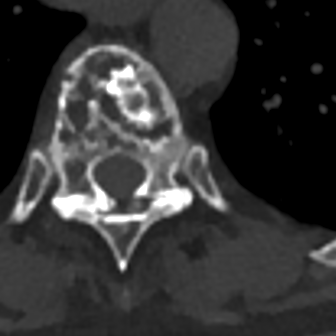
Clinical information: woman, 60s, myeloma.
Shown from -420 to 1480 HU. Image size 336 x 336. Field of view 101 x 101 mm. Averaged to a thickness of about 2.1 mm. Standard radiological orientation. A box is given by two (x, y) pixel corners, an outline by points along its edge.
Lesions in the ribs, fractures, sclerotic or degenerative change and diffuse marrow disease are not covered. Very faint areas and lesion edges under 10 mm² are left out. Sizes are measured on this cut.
Spine CT, axial close-up, virtual monoenergetic reconstruction at 40 keV; unenhanced low-dose dual-energy scan.
Region: thoracic spine.
Findings:
Focal osteolytic lesion, 21 by 8 mm, seen as 4 separate areas, of which the first was measured, outline (84, 76) (87, 77) (90, 88) (97, 94) (87, 102) (87, 120) (83, 128) (69, 142) (64, 142) (59, 138) (59, 134) (63, 130) (75, 130) (75, 125) (65, 109) (70, 101) (81, 98) (78, 80), outline (103, 94) (108, 94) (113, 99) (120, 115) (137, 129) (150, 130) (158, 120) (169, 120) (172, 124) (170, 133) (153, 139) (146, 135) (138, 135) (132, 130) (127, 131) (122, 123) (112, 119) (101, 108), (86, 55)-(123, 77) and (145, 81)-(159, 108). 10 by 6 mm focal osteolytic lesion, at (65, 159)-(87, 191).
Total: two focal osteolytic lesions. The largest measures 21 by 8 mm.